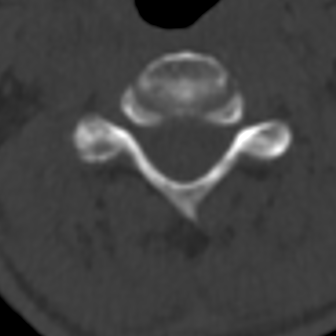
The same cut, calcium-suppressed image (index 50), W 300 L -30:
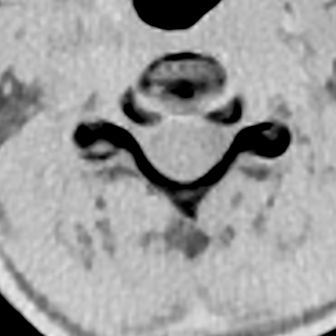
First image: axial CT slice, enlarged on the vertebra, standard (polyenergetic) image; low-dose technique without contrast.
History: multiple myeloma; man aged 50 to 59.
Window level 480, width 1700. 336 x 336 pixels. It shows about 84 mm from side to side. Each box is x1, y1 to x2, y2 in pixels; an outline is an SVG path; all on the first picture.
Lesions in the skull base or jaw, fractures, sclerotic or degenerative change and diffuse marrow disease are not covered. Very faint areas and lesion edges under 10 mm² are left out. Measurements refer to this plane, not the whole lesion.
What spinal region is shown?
The slice lies in the cervical spine.
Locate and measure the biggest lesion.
No focal lytic lesion is marked on this image.